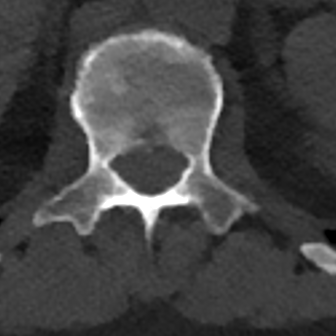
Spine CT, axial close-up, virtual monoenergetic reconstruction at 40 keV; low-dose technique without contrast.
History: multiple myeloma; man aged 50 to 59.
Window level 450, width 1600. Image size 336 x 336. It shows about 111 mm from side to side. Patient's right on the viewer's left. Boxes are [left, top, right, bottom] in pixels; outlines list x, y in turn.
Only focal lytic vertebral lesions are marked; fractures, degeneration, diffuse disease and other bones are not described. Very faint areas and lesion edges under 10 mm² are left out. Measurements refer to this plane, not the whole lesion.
Lumbar spine.
This is L1.
Findings:
No focal lytic lesion is marked on this image.